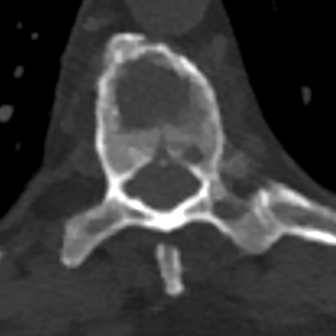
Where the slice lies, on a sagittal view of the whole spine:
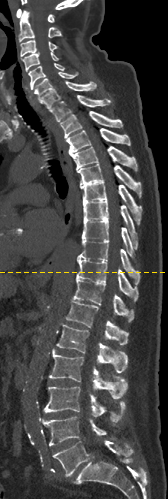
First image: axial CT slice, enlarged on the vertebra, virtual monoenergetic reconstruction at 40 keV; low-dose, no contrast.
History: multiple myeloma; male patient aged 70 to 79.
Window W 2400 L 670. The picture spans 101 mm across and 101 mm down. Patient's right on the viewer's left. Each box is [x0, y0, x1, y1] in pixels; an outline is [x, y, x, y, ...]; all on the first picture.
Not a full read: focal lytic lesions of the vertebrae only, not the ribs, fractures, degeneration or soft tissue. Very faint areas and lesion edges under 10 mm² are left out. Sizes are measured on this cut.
The slice cuts parts of T9 and T10.
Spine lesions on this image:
[{"label": "focal osteolytic lesion", "size": "24 x 21 mm", "location": "outline [144, 56, 156, 66, 171, 69, 189, 80, 189, 106, 180, 109, 176, 122, 160, 117, 151, 127, 127, 130, 122, 126, 115, 92, 126, 63]"},
{"label": "focal osteolytic lesion", "size": "6 x 5 mm", "location": "[184, 147, 202, 163]"},
{"label": "focal osteolytic lesion", "size": "8 x 5 mm", "location": "[214, 203, 238, 218]"}]